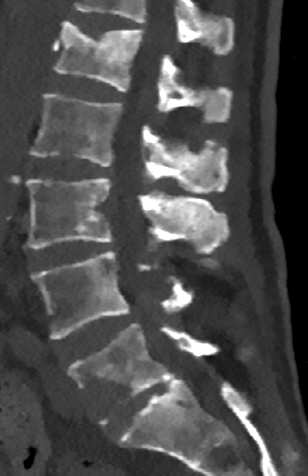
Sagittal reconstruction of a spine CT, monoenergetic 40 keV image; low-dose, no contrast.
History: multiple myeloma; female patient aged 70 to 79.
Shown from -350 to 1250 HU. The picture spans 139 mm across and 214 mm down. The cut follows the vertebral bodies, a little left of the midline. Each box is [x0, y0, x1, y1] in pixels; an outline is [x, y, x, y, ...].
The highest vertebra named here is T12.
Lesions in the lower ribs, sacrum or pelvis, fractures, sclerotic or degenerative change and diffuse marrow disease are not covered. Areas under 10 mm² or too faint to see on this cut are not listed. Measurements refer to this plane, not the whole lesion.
Levels shown: T12 to L5.
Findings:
Lytic lesion, 12 by 10 mm, at [50, 298, 74, 320]. Lytic lesion, 6 by 4 mm, at [102, 260, 111, 272]. 21 by 10 mm lytic lesion, at [85, 374, 130, 398]. Lytic lesion, 9 by 4 mm, at [107, 357, 127, 366].
In all, four lytic lesions on this image. The largest measures 21 by 10 mm.